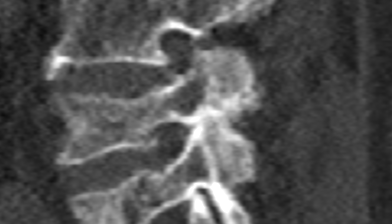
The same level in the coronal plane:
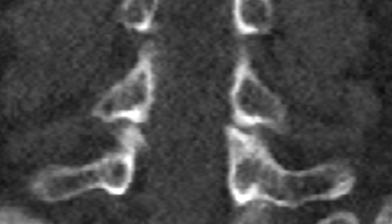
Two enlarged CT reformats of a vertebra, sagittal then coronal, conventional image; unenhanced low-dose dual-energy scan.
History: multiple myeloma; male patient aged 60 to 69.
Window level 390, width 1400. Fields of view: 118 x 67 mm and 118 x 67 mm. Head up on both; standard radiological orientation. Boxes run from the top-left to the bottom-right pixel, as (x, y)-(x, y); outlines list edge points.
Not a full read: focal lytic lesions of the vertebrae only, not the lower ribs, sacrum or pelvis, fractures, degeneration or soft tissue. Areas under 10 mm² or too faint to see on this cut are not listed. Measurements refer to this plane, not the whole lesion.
The pictures show the lumbar spine.
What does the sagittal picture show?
Osteolytic lesion, partly visible, outline (89, 0) (147, 0) (149, 10) (157, 4) (162, 5) (163, 16) (152, 25) (139, 22) (136, 29) (127, 35) (105, 40) (99, 54) (87, 55) (79, 43) (79, 31) (83, 24) (83, 5).
Osteolytic lesion, 7 x 2 mm, at (101, 121)-(124, 127).
Osteolytic lesion, 9 x 6 mm, outline (190, 83) (198, 85) (202, 98) (189, 111) (184, 111) (174, 97).
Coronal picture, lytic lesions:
Osteolytic lesion, 12 x 6 mm, outline (245, 84) (251, 84) (260, 91) (261, 103) (270, 111) (269, 115) (253, 111) (242, 102) (242, 86).
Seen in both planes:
Sagittal (174, 83)-(202, 111) matches coronal (242, 84)-(270, 115); AP 8 mm, transverse 8 mm, craniocaudal 9 mm.